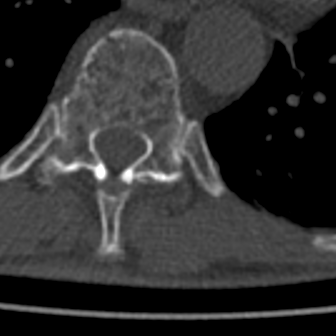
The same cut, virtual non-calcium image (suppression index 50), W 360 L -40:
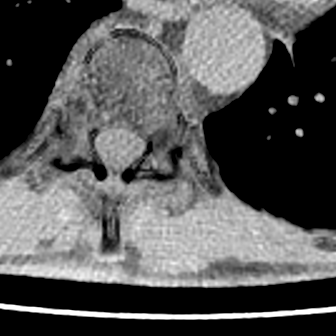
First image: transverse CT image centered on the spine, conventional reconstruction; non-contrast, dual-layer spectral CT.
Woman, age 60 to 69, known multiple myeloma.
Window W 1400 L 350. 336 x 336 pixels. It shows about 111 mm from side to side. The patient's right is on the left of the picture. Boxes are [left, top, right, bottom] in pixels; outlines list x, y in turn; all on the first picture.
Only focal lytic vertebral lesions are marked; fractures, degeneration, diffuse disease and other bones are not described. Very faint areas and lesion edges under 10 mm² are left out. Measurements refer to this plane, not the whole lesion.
Region: thoracic spine.
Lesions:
9 mm focal osteolytic lesion, at [110, 39, 126, 63]. Focal osteolytic lesion, 8 mm, at [140, 81, 161, 99]. 8 mm focal osteolytic lesion, at [145, 119, 166, 132].
Summary: three focal osteolytic lesions.